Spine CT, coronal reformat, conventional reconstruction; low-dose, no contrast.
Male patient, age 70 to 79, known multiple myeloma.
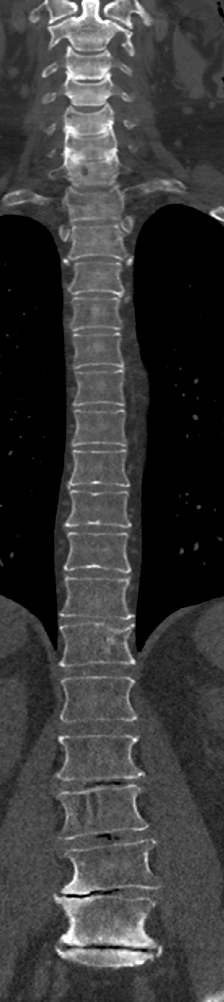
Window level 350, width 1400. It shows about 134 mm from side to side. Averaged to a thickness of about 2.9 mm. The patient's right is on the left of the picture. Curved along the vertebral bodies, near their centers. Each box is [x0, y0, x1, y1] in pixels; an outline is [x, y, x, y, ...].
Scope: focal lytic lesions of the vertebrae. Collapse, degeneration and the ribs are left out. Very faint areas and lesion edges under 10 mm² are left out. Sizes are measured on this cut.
Levels shown: C1 to L5.
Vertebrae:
C1: [29, 0, 151, 27]; C2: [47, 0, 134, 55]; C3: [42, 46, 131, 79]; C4: [41, 73, 132, 105]; C5: [46, 103, 136, 134]; C6: [48, 128, 137, 160]; C7: [48, 154, 129, 187]; T1: [64, 185, 123, 221]; T2: [69, 225, 126, 259]; T3: [68, 261, 123, 295]; T4: [69, 297, 121, 330]; T5: [72, 333, 123, 368]; T6: [73, 370, 124, 405]; T7: [72, 410, 126, 445]; T8: [69, 450, 129, 486]; T9: [65, 490, 129, 527]; T10: [64, 532, 129, 572]; T11: [60, 577, 133, 619]; T12: [59, 622, 134, 667]; L1: [60, 676, 136, 721]; L2: [57, 735, 143, 779]; L3: [57, 785, 147, 838]; L4: [62, 840, 159, 893]; L5: [54, 896, 154, 947]
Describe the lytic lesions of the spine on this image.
4 by 3 mm focal osteolytic lesion, at [117, 634, 121, 639]. 6 by 5 mm focal osteolytic lesion, at [116, 742, 124, 750]. Focal osteolytic lesion, 18 by 5 mm, at [77, 795, 85, 824].
Summary: three focal osteolytic lesions. Largest: 18 by 5 mm.